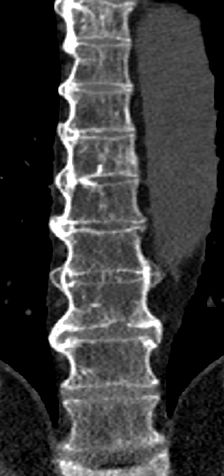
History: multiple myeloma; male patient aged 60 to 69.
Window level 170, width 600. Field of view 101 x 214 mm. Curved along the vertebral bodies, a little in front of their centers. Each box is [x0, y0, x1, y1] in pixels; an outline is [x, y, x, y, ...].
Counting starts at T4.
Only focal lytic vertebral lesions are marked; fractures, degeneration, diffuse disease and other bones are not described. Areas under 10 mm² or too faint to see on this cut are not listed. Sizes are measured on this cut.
Coronal reconstruction of a spine CT, monoenergetic 120 keV image; unenhanced low-dose dual-energy scan.
Vertebrae in view: T4 to L1.
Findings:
10 by 6 mm lytic lesion, at [109, 10, 122, 30]. Lytic lesion, 10 by 6 mm, in 2 parts (size of the first), [76, 65, 97, 79] and [104, 60, 114, 71]. Lytic lesion, 13 by 11 mm, at [73, 104, 100, 127]. 14 by 10 mm lytic lesion, outline [89, 142, 92, 145, 90, 151, 97, 161, 94, 166, 94, 171, 82, 171, 77, 169, 74, 163, 74, 150, 85, 160, 89, 151]. 7 by 3 mm lytic lesion, at [108, 157, 115, 171]. 17 by 14 mm lytic lesion, in 2 parts (size of the first), [71, 187, 101, 219] and [104, 188, 114, 210]. Lytic lesion, 20 by 16 mm, in 2 parts (size of the first), [99, 233, 136, 267] and outline [78, 233, 85, 236, 96, 237, 97, 245, 92, 249, 92, 252, 94, 254, 96, 253, 99, 258, 98, 260, 92, 253, 82, 253, 74, 248, 78, 242, 76, 239, 76, 234]. 7 by 3 mm lytic lesion, at [74, 292, 81, 306]. Lytic lesion, 18 by 13 mm, in 2 parts (size of the first), [100, 284, 138, 314] and [87, 286, 94, 301].
In all, nine lytic lesions on this image. The largest measures 20 by 16 mm.